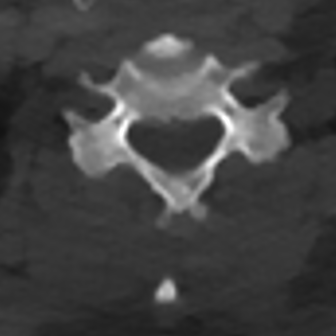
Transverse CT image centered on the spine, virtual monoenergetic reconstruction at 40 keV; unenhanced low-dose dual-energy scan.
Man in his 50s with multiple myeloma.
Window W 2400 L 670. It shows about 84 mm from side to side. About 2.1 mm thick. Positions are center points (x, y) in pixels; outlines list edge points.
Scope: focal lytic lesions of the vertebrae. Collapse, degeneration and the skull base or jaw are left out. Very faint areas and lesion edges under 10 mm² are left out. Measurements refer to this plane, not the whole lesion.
The slice lies in the cervical spine.
Recorded lesions:
No focal lytic lesion is marked on this image.